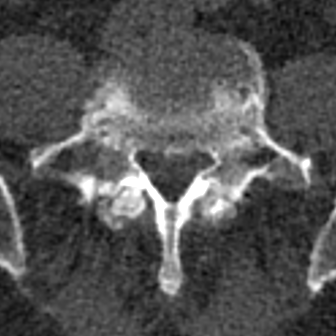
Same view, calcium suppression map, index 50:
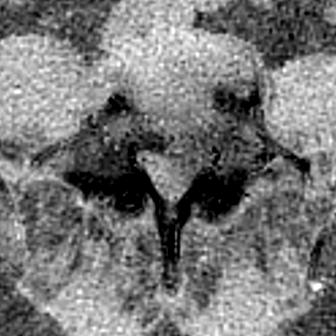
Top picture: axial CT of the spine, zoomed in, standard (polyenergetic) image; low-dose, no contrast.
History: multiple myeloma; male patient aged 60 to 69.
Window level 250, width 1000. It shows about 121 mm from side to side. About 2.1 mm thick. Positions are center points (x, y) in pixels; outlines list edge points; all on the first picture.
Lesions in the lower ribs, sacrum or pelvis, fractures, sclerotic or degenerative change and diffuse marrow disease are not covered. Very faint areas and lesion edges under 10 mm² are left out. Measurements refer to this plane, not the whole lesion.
Region: lumbar spine.
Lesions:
8 by 5 mm osteolytic lesion, at center (62, 159).
Total: one osteolytic lesion.